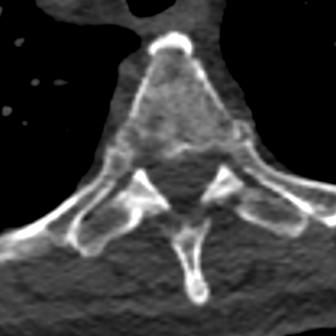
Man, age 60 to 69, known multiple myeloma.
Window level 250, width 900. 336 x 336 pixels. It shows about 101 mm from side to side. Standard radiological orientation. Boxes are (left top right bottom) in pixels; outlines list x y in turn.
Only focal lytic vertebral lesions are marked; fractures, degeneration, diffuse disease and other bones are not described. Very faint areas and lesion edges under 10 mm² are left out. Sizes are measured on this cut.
Axial CT of the spine, zoomed in, conventional image; low-dose, no contrast.
Region: thoracic spine.
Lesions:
Focal osteolytic lesion, 12 x 8 mm, outline (130 130 134 130 140 139 155 139 164 144 155 153 155 161 139 159 138 149 126 140). 5 x 4 mm focal osteolytic lesion, at (146 116 161 128). Focal osteolytic lesion, 12 x 6 mm, at (160 48 184 83). 6 x 4 mm focal osteolytic lesion, at (175 123 189 141). 4 x 3 mm focal osteolytic lesion, at (217 120 229 130).
Total: five focal osteolytic lesions.